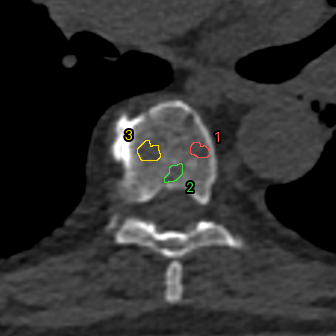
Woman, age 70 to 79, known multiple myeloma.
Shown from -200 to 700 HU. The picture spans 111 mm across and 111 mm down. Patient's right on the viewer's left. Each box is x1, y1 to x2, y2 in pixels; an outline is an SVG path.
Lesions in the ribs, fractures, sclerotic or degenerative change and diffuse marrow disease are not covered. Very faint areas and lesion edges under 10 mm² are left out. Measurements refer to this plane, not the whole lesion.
Spine CT, axial close-up, conventional image; unenhanced low-dose dual-energy scan.
Thoracic spine.
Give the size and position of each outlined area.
1. 0.6 x 0.4 cm focal lytic lesion, at x1=191 y1=143 x2=208 y2=156.
2. 0.8 x 0.4 cm focal lytic lesion, at x1=165 y1=164 x2=181 y2=181.
3. 0.7 x 0.6 cm focal lytic lesion, at x1=138 y1=141 x2=159 y2=159.